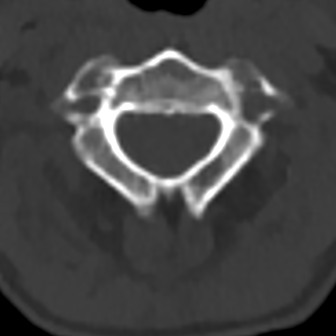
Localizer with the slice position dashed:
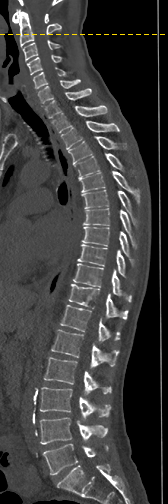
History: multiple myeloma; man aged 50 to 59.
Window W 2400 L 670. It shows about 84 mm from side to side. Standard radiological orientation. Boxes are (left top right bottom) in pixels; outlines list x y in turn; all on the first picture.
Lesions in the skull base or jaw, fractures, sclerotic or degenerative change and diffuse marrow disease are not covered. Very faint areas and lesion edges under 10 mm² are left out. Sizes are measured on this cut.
Top picture: axial CT slice, enlarged on the vertebra, virtual monoenergetic reconstruction at 40 keV; unenhanced low-dose dual-energy scan.
This is C2.
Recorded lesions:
- Focal lytic lesion, 6 by 4 mm, at (79 70 96 87).
- Focal lytic lesion, 11 by 4 mm, at (149 62 191 79).